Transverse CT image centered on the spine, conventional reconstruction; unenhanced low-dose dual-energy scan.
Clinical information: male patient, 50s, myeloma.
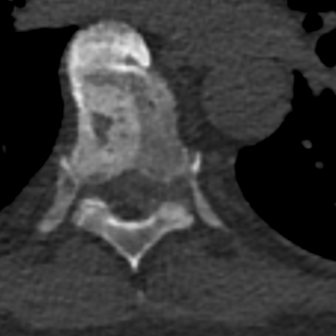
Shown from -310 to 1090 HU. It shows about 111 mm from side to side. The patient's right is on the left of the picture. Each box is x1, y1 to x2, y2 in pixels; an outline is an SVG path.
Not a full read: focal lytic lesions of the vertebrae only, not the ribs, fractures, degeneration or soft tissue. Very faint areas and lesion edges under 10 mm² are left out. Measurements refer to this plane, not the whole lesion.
Region: thoracic spine.
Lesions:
- Lytic lesion, 10 x 6 mm, at x1=93 y1=113 x2=110 y2=141.